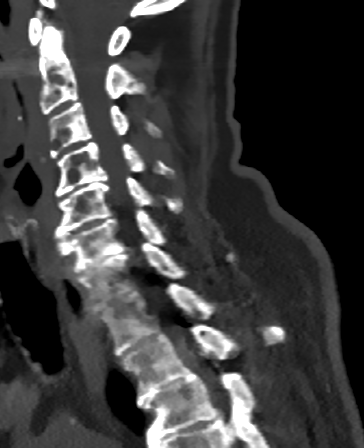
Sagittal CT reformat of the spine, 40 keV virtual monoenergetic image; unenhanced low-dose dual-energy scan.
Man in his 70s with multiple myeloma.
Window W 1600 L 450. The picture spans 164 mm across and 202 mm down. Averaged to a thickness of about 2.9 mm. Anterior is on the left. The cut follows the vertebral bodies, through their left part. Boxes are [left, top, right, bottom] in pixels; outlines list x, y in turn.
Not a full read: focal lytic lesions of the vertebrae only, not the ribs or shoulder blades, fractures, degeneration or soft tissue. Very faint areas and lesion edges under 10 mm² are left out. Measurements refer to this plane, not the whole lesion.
Levels shown: C1 to T4.
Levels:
C1: [29, 11, 130, 55]
C2: [40, 27, 144, 113]
C3: [49, 103, 156, 156]
C4: [57, 143, 173, 195]
C5: [57, 178, 180, 239]
C6: [59, 210, 162, 271]
C7: [79, 243, 182, 310]
T1: [103, 284, 212, 354]
T2: [123, 325, 283, 401]
T3: [144, 374, 253, 441]
T4: [148, 403, 268, 447]
Lesions:
Focal osteolytic lesion, 10 x 6 mm, at [48, 67, 64, 84]. Focal osteolytic lesion, 11 x 6 mm, at [53, 129, 69, 149]. Focal osteolytic lesion, 16 x 12 mm, outline [84, 152, 86, 152, 86, 155, 90, 160, 94, 160, 99, 164, 95, 169, 90, 171, 87, 169, 84, 162, 81, 163, 78, 166, 78, 181, 72, 184, 68, 180, 68, 171, 72, 166, 70, 157]. Focal osteolytic lesion, 14 x 8 mm, at [74, 191, 93, 219]. 12 x 5 mm focal osteolytic lesion, at [113, 303, 134, 318]. Focal osteolytic lesion, 7 x 4 mm, at [179, 384, 188, 398]. Focal osteolytic lesion, partly visible, at [179, 439, 186, 447].
Summary: seven focal osteolytic lesions.